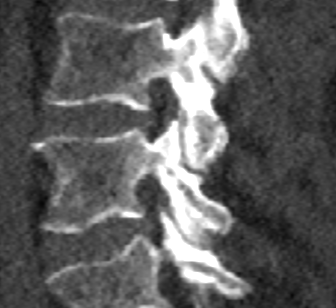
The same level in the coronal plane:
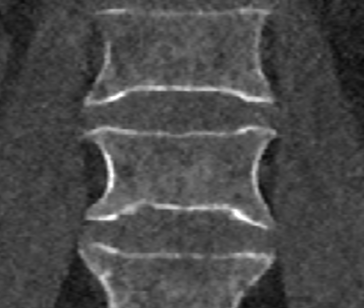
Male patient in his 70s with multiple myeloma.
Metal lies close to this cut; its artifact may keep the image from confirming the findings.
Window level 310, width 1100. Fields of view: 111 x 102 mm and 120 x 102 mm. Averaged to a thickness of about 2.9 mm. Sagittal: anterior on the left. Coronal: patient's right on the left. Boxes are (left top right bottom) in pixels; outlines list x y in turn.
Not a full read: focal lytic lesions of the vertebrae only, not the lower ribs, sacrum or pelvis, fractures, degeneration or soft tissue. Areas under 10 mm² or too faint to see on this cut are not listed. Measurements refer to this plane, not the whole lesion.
Sagittal and coronal CT close-ups of one vertebra, conventional reconstruction; low-dose, no contrast.
Lumbar spine.
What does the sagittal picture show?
Focal osteolytic lesion, 7 x 5 mm, at (84 173 103 187).
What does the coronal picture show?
7 x 5 mm focal osteolytic lesion, at (114 164 133 180).
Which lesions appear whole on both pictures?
The lesion at (84 173 103 187) (sagittal) is the one at (114 164 133 180) (coronal): 6 mm front to back, 6 mm side to side, 5 mm tall.